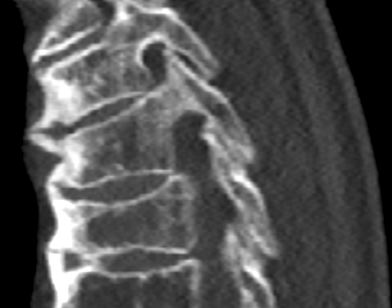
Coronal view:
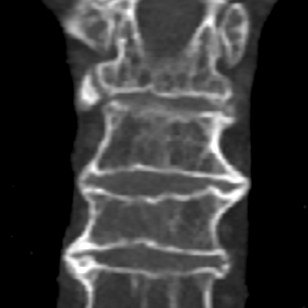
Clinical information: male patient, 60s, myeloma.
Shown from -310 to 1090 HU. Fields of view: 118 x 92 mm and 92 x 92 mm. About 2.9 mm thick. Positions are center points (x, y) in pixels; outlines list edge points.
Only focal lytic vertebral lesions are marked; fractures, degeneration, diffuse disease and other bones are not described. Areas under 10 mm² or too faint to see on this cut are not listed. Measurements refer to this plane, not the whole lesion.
Two enlarged CT reformats of a vertebra, sagittal then coronal, standard (polyenergetic) image; unenhanced low-dose dual-energy scan.
The pictures show the thoracic spine.
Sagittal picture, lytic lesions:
[{"label": "focal lytic lesion", "size": "13 mm", "location": "center (127, 139)"},
{"label": "focal lytic lesion", "size": "22 mm", "location": "center (123, 223)"},
{"label": "focal lytic lesion", "size": "partly visible", "location": "outline (177, 272) (187, 273) (187, 307) (143, 307) (141, 300) (132, 307) (81, 307) (81, 281) (88, 276) (108, 278) (113, 282) (134, 278) (140, 288) (153, 276) (169, 278)"}]
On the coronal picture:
[{"label": "focal lytic lesion", "size": "4 mm", "location": "center (143, 78)"},
{"label": "focal lytic lesion", "size": "14 mm", "location": "outline (129, 114) (145, 126) (131, 137) (130, 147) (126, 154) (119, 158) (110, 151) (115, 140) (121, 135) (121, 121)"},
{"label": "focal lytic lesion", "size": "10 mm", "location": "outline (175, 143) (182, 152) (192, 155) (194, 168) (187, 166) (184, 161) (170, 161)"},
{"label": "focal lytic lesion", "size": "17 mm", "location": "seen as 2 separate areas, of which the first was measured, center (120, 221) and center (192, 223)"},
{"label": "focal lytic lesion", "size": "partly visible", "location": "seen as 3 separate areas, center (116, 290), center (191, 292) and center (157, 295)"}]
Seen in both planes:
The lesion at center (127, 139) (sagittal) is the one at center (127, 136) (coronal): 7 mm front to back, 11 mm side to side, 13 mm tall.